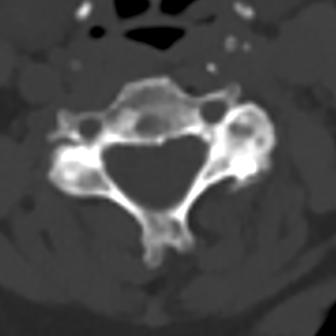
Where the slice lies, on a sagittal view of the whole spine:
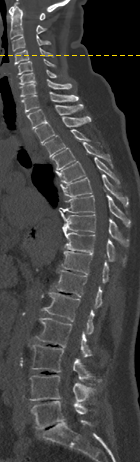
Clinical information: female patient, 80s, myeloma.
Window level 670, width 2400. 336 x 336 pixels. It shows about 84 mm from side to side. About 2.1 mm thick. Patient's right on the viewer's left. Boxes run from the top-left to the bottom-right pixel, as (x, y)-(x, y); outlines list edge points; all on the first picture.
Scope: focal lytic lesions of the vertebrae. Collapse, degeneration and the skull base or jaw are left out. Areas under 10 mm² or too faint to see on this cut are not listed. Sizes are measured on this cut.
Top picture: axial CT slice, enlarged on the vertebra, virtual monoenergetic reconstruction at 40 keV; low-dose, no contrast.
This is C4.
Findings:
Lytic lesion, 8 x 4 mm, at (136, 116)-(168, 134).
Summary: one lytic lesion.